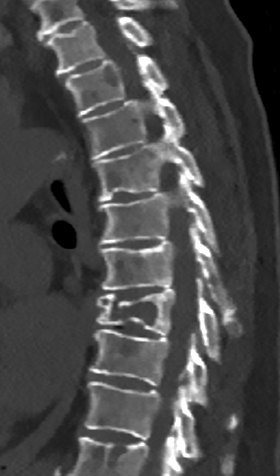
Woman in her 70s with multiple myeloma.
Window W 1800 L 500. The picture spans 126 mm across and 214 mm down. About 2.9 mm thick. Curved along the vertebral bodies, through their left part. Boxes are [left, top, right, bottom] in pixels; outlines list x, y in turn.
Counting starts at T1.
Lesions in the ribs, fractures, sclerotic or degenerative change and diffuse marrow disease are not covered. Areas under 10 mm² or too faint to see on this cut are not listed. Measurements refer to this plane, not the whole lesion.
Sagittal reconstruction of a spine CT, 40 keV virtual monoenergetic image; low-dose, no contrast.
Levels shown: T1 to T11.
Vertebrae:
T1: [31, 0, 173, 39]; T2: [46, 18, 149, 74]; T3: [66, 56, 167, 113]; T4: [83, 83, 184, 158]; T5: [94, 127, 203, 200]; T6: [100, 174, 216, 246]; T7: [101, 229, 238, 333]; T8: [98, 280, 219, 359]; T9: [90, 330, 236, 428]; T10: [85, 382, 232, 474]; T11: [68, 437, 182, 475]
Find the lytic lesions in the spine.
Focal lytic lesion, 7 x 5 mm, at [50, 5, 62, 20].
Focal lytic lesion, 10 x 5 mm, at [105, 67, 117, 85].
Focal lytic lesion, 11 x 9 mm, at [105, 171, 127, 190].
Focal lytic lesion, 4 x 3 mm, at [116, 261, 123, 268].
Focal lytic lesion, 21 x 10 mm, at [111, 299, 156, 324].
Focal lytic lesion, 9 x 7 mm, at [120, 338, 136, 356].
Focal lytic lesion, 7 x 5 mm, at [111, 444, 125, 455].